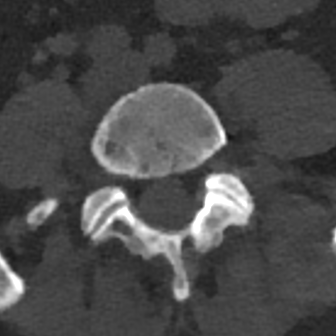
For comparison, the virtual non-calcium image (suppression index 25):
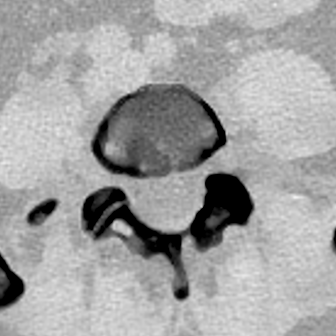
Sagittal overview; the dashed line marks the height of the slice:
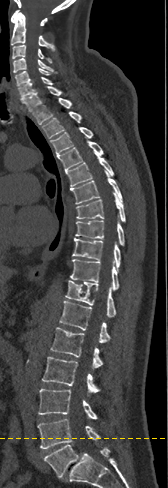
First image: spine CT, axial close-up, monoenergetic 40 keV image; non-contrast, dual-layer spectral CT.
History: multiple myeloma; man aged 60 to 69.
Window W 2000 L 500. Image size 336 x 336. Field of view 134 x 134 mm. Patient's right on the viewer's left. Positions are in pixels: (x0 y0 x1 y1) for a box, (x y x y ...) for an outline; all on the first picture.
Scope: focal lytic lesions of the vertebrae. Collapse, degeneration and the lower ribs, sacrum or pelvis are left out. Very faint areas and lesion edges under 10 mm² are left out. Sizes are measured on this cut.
Levels in the slice: L4 and L5.
The vertebra's cross-section is at (92 84 246 300).
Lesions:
[{"label": "osteolytic lesion", "size": "0.6 x 0.4 cm", "location": "(106 141 117 154)"}]